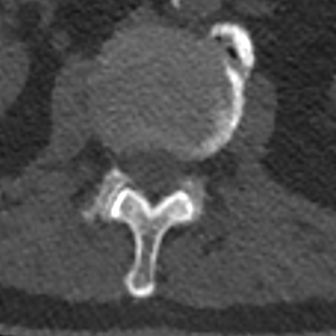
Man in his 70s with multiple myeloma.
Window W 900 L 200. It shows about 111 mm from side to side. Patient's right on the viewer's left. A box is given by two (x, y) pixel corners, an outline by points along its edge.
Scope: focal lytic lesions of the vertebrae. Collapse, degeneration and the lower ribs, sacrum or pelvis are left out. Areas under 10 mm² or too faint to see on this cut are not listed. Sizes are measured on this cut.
Axial CT slice, enlarged on the vertebra, 80 keV virtual monoenergetic image; low-dose technique without contrast.
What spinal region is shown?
Lumbar spine.
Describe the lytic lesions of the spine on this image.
No lytic lesion is recorded on this cut.